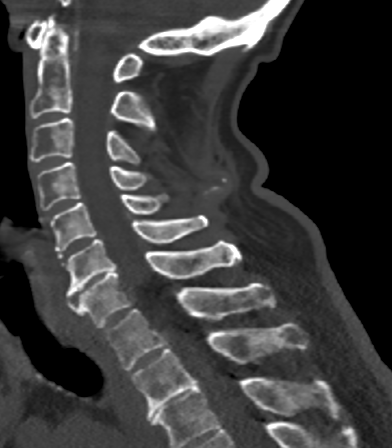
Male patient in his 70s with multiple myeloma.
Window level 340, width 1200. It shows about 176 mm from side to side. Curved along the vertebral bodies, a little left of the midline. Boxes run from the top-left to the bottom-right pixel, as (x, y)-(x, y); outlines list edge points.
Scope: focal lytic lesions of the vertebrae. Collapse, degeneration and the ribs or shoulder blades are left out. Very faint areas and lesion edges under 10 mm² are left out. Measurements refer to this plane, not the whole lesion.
Sagittal reconstruction of a spine CT, standard (polyenergetic) image; non-contrast, dual-layer spectral CT.
Levels shown: C1 to T4.
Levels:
C1: (25, 16)-(142, 82)
C2: (29, 24)-(154, 128)
C3: (29, 118)-(139, 164)
C4: (38, 162)-(150, 209)
C5: (51, 195)-(167, 256)
C6: (64, 215)-(206, 295)
C7: (70, 241)-(241, 327)
T1: (105, 284)-(273, 369)
T2: (131, 323)-(306, 417)
T3: (152, 377)-(339, 447)
T4: (197, 421)-(356, 447)
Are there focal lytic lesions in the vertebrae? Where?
| Finding | Size | Location |
|---|---|---|
| lytic lesion | 1.3 x 0.9 cm, about 90 HU inside | (44, 61)-(63, 87) |
| lytic lesion | 0.4 x 0.3 cm | (51, 36)-(58, 43) |
| lytic lesion | 1.4 x 0.8 cm, about 60 HU inside | (36, 128)-(54, 155) |
| lytic lesion | 1.4 x 0.6 cm, about 80 HU inside | (42, 174)-(56, 205) |
| lytic lesion | 0.4 x 0.3 cm | (55, 220)-(63, 226) |
| lytic lesion | 0.7 x 0.5 cm | (150, 386)-(165, 396) |